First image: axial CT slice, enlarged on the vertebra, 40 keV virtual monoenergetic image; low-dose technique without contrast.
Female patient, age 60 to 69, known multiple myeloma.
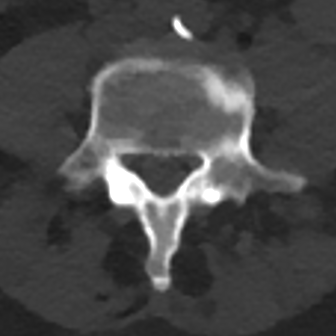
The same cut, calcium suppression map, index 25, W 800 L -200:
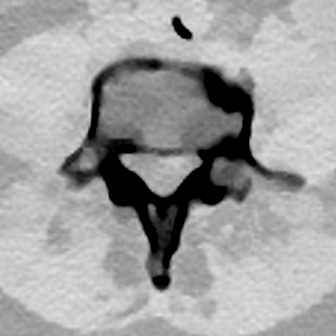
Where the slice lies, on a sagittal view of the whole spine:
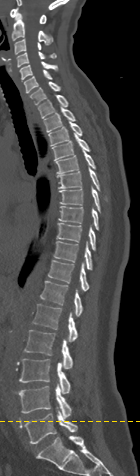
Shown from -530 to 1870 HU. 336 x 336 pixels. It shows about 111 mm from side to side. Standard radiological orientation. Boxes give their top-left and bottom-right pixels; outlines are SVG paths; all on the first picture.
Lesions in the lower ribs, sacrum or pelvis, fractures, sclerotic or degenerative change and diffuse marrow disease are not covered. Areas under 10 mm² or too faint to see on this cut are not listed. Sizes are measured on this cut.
Level: L5.
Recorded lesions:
No focal lytic lesion is marked on this image.